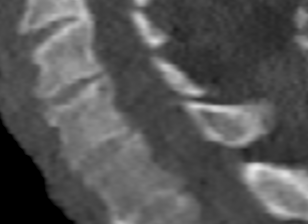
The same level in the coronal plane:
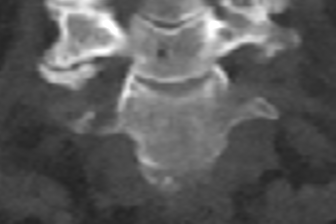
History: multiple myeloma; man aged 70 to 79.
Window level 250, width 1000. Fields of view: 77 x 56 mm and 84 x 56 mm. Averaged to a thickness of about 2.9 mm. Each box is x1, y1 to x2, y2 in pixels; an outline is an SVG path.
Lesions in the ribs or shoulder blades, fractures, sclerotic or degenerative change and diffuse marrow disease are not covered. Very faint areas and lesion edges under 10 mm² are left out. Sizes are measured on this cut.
Sagittal and coronal CT close-ups of one vertebra, virtual monoenergetic reconstruction at 120 keV; low-dose, no contrast.
Region: cervical and thoracic spine.
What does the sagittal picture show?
No lytic lesion is recorded on this cut.
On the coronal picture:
No lytic lesion is recorded on this cut.